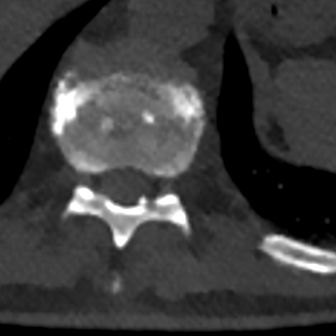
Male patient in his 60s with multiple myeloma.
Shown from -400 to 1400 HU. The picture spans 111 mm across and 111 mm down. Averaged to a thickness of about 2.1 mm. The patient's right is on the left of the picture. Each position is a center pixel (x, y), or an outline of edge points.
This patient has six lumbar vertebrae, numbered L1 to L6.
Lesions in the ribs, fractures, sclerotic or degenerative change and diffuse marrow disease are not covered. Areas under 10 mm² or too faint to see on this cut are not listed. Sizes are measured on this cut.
Transverse CT image centered on the spine, monoenergetic 40 keV image; unenhanced low-dose dual-energy scan.
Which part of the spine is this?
Thoracic spine.
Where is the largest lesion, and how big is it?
- 8 by 5 mm lytic lesion, at center (120, 131).